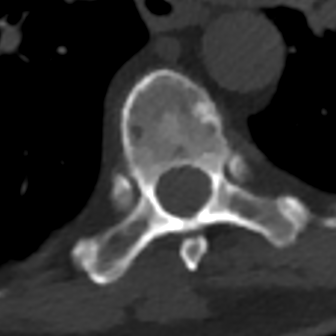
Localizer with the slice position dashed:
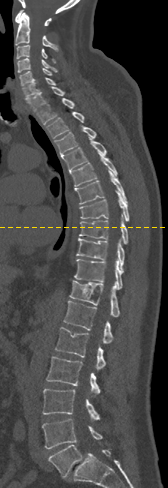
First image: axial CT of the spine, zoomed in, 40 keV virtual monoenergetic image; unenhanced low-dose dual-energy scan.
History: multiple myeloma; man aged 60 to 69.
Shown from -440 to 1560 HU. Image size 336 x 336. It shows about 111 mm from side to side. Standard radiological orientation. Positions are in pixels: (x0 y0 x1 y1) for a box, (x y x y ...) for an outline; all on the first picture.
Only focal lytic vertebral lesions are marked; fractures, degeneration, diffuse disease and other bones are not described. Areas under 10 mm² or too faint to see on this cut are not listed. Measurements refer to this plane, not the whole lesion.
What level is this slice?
Levels in the slice: T7 and T8.
The vertebra's cross-section is at (85 70 297 282).
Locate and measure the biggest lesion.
No focal lytic lesion is marked on this image.